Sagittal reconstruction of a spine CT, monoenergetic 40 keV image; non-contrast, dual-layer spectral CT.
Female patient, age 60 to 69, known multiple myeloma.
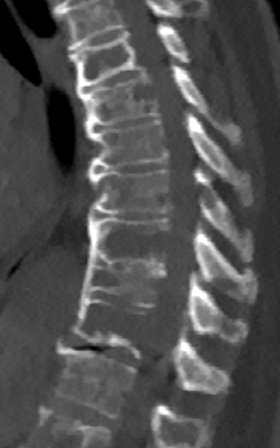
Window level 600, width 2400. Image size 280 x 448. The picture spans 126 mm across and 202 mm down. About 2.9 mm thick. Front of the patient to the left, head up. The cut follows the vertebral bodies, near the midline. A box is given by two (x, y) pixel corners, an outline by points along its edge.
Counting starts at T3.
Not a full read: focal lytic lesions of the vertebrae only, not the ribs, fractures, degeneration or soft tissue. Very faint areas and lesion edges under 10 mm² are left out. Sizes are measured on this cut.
Vertebrae in view: T3 to L1.
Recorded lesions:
- Lytic lesion, 5 by 3 mm, at (77, 10)-(87, 16).
- Lytic lesion, 21 by 10 mm, outline (119, 45) (124, 50) (125, 60) (115, 66) (105, 68) (94, 78) (89, 78) (85, 72) (88, 57) (98, 51) (110, 49).
- Lytic lesion, 10 by 8 mm, outline (137, 84) (151, 85) (154, 89) (154, 96) (146, 100) (142, 99) (135, 101) (133, 94).
- Lytic lesion, 9 by 8 mm, at (112, 184)-(130, 202).
- Lytic lesion, 5 by 4 mm, at (157, 194)-(165, 204).
- Lytic lesion, 28 by 15 mm, outline (120, 225) (127, 227) (142, 225) (146, 235) (162, 231) (165, 234) (165, 246) (160, 253) (151, 250) (141, 257) (129, 255) (112, 257) (105, 246) (105, 240).
- Lytic lesion, 12 by 8 mm, outline (98, 270) (104, 270) (109, 273) (117, 280) (118, 285) (92, 285) (94, 273).
- Lytic lesion, 10 by 5 mm, at (142, 278)-(164, 289).
- Lytic lesion, 27 by 15 mm, outline (92, 304) (122, 307) (127, 313) (136, 315) (139, 319) (136, 324) (136, 340) (131, 340) (116, 332) (103, 335) (99, 331) (95, 331) (90, 335) (82, 330) (81, 327) (85, 323) (87, 311).
- Lytic lesion, partly visible, seen as 2 separate areas, outline (50, 417) (56, 419) (56, 421) (52, 423) (50, 430) (53, 437) (56, 437) (57, 434) (66, 434) (68, 436) (82, 435) (80, 445) (78, 447) (31, 447) (36, 434) and (88, 443)-(102, 447).